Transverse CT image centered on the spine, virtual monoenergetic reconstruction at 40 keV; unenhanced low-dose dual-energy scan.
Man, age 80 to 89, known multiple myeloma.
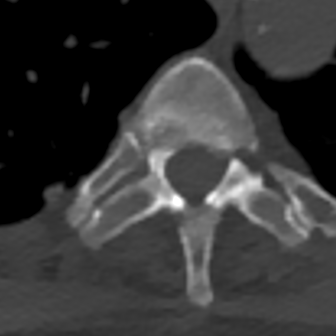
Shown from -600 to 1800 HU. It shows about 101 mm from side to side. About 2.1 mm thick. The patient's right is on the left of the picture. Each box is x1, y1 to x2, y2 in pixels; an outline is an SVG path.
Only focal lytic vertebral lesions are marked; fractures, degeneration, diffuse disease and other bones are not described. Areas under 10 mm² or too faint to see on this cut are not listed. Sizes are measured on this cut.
Thoracic spine.
Levels in the slice: T3 and T4.
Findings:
No lytic lesion is recorded on this cut.